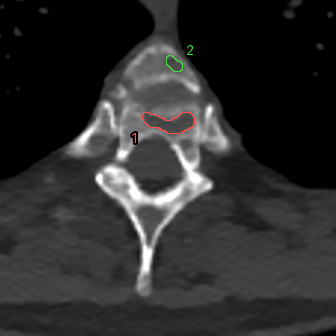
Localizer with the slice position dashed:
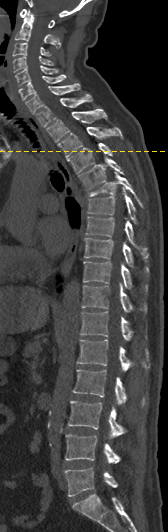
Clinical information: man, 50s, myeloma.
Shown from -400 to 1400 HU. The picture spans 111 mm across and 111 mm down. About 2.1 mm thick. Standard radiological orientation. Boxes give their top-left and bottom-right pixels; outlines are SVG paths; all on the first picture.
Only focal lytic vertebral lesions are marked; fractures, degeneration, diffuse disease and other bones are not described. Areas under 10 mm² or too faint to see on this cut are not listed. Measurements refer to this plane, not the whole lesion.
First image: axial CT slice, enlarged on the vertebra, 40 keV virtual monoenergetic image; non-contrast, dual-layer spectral CT.
The slice cuts parts of T3 and T4.
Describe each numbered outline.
1. Focal osteolytic lesion, 1.7 x 0.6 cm, at x1=143 y1=113 x2=193 y2=132.
2. Focal osteolytic lesion, 0.6 x 0.3 cm, at x1=167 y1=56 x2=181 y2=70.